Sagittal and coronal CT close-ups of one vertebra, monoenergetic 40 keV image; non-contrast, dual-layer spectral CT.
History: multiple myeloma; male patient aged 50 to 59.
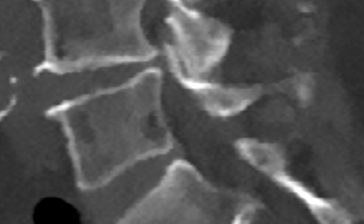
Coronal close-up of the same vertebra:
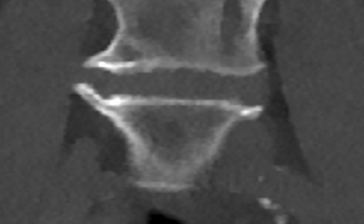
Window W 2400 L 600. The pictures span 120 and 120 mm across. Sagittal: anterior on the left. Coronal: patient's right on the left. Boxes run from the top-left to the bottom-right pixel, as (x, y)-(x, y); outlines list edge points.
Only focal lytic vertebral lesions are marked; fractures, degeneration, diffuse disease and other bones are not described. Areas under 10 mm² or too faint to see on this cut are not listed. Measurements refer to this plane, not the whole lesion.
Lumbar spine.
The pictures are centered on L5. Neighbors in view: L4.
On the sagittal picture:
Osteolytic lesion, 10 mm, outline (79, 113) (88, 115) (81, 122) (93, 131) (94, 140) (83, 139) (77, 134) (80, 131) (77, 126) (79, 122) (74, 119) (79, 116). 11 mm osteolytic lesion, at (143, 111)-(165, 142).
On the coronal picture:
7 mm osteolytic lesion, at (120, 45)-(139, 61). Osteolytic lesion, partly visible, at (220, 0)-(243, 55). 15 mm osteolytic lesion, at (142, 113)-(183, 148).
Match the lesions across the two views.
The lesion at (74, 113)-(94, 140) (sagittal) is the one at (142, 113)-(183, 148) (coronal): 7 mm front to back, 14 mm side to side, 12 mm tall.